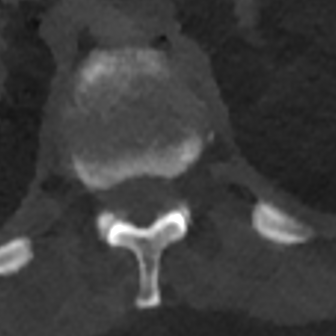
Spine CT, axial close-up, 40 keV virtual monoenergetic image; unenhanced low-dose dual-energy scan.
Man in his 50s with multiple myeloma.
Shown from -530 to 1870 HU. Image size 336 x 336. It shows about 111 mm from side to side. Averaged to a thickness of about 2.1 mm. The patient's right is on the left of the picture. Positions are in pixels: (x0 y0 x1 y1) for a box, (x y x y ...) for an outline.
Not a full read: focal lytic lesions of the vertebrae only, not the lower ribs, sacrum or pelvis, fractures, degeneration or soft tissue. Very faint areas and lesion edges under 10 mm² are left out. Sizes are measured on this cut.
The slice lies in the thoracic and lumbar spine.
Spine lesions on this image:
No focal lytic lesion is marked on this image.